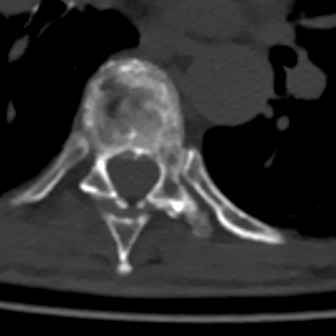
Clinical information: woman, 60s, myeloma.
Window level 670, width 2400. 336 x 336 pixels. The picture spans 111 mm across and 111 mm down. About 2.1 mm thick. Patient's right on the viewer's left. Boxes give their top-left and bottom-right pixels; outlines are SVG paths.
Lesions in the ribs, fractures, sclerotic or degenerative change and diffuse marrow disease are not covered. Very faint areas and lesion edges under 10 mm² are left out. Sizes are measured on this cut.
Axial CT of the spine, zoomed in, virtual monoenergetic reconstruction at 40 keV; low-dose, no contrast.
Region: thoracic spine.
The vertebra's cross-section is at x1=81 y1=63 x2=208 y2=235.
Spine lesions on this image:
No lytic lesion was outlined on this cut.